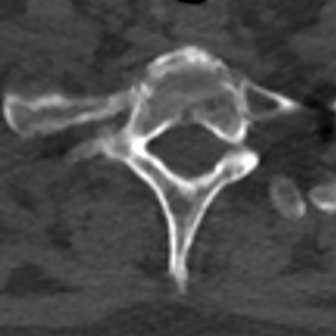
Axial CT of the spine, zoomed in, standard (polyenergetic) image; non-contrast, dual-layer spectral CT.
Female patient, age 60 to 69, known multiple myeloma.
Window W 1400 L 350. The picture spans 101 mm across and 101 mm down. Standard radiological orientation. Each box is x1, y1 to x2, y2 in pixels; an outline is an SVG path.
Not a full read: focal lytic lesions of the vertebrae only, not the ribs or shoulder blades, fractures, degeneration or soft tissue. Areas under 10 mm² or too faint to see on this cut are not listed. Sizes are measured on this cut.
Cervical and thoracic spine.
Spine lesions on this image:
No focal lytic lesion is marked on this image.